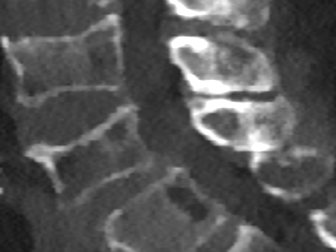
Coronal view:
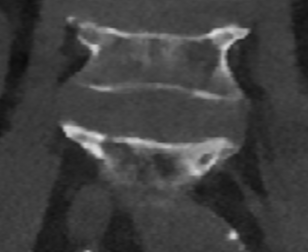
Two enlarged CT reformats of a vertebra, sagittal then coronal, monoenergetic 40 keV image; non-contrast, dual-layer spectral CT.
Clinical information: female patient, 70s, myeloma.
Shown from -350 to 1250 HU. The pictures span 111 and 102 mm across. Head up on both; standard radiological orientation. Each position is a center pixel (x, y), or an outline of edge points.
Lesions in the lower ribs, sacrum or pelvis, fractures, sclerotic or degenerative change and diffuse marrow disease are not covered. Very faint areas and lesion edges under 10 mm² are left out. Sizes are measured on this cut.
The pictures show the lumbar spine.
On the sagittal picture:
- Focal lytic lesion, 6 x 5 mm, at center (116, 131).
- Focal lytic lesion, 15 x 7 mm, outline (170, 188) (188, 189) (192, 196) (206, 208) (207, 213) (204, 218) (194, 221) (182, 205) (171, 200) (167, 195) (167, 190).
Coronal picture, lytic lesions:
- Focal lytic lesion, 16 x 11 mm, at center (199, 63).
- Focal lytic lesion, 8 x 4 mm, at center (164, 162).